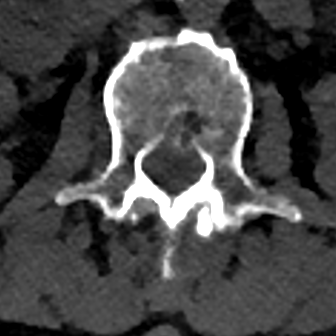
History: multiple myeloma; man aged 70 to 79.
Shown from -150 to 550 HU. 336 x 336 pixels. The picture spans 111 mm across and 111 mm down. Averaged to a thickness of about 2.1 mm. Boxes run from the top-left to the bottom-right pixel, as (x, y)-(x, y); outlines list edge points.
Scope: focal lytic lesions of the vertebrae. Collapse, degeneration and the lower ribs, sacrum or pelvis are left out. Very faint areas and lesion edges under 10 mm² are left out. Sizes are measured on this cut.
Axial CT of the spine, zoomed in, 40 keV virtual monoenergetic image; low-dose technique without contrast.
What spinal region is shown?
Lumbar spine.
Vertebra: (56, 31)-(300, 230).
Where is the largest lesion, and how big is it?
- 0.8 x 0.7 cm focal lytic lesion, at (184, 111)-(206, 133).